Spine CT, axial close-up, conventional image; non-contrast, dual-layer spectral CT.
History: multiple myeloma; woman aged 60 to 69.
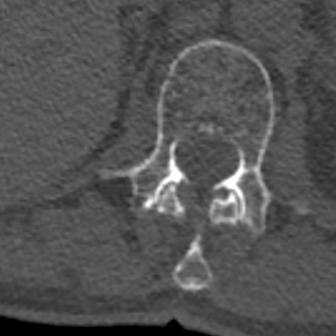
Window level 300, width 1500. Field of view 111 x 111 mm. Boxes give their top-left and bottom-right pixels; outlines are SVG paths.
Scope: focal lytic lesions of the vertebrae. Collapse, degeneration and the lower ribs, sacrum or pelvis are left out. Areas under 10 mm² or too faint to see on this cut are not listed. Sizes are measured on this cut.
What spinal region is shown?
Region: thoracic and lumbar spine.
Levels in the slice: T12 and L1.
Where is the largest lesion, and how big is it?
Focal lytic lesion, 10 x 6 mm, outline M173 102L183 107L184 110L174 113L176 117L174 127L167 131L165 130V113L169 110L168 105Z.
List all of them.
Focal lytic lesion, 10 x 6 mm, outline M173 102L183 107L184 110L174 113L176 117L174 127L167 131L165 130V113L169 110L168 105Z.
Focal lytic lesion, 7 x 5 mm, at x1=245 y1=74 x2=264 y2=91.